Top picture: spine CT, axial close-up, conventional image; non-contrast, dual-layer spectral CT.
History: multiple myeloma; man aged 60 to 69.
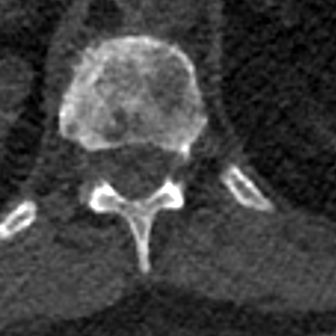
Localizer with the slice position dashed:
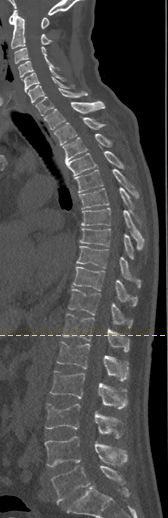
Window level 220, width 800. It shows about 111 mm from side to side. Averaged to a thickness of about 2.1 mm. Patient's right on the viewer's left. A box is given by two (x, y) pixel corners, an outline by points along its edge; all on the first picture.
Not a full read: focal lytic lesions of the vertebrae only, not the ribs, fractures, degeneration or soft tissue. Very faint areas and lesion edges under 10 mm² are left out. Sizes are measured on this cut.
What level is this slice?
This is T12.
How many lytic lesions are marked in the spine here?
One focal osteolytic lesion.
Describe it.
13 by 11 mm focal osteolytic lesion, outline (175, 72) (179, 72) (183, 83) (182, 102) (170, 111) (166, 108) (166, 102) (161, 97) (153, 97) (151, 91) (160, 81) (162, 74) (171, 76).